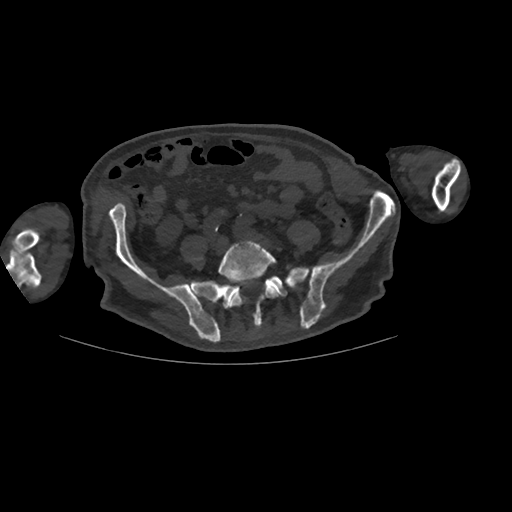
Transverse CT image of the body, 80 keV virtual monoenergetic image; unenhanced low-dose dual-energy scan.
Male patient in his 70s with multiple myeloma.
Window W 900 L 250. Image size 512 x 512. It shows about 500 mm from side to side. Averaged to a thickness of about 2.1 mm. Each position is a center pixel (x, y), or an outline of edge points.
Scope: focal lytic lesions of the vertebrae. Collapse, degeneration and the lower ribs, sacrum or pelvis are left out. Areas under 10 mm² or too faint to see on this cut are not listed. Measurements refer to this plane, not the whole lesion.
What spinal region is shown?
Lumbar spine.
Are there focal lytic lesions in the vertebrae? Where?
No lytic lesion was outlined on this cut.